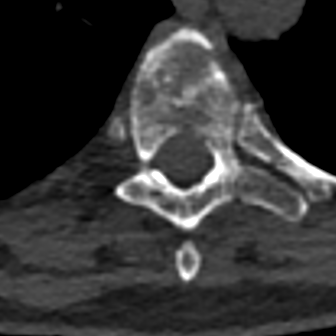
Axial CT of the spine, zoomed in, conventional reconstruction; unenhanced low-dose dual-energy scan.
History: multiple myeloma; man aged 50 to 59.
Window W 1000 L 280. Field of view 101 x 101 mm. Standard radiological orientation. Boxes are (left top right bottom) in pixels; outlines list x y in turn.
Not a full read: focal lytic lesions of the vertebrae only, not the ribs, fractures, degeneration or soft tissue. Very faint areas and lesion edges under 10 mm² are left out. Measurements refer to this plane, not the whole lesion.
The slice lies in the thoracic spine.
The slice cuts parts of T5 and T6.
The vertebra's cross-section is at (114 46 305 227).
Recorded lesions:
Focal lytic lesion, 0.6 x 0.5 cm, at (140 86 155 103). 1.5 x 0.8 cm focal lytic lesion, at (160 105 209 132).
Summary: two focal lytic lesions. The largest measures 1.5 x 0.8 cm.